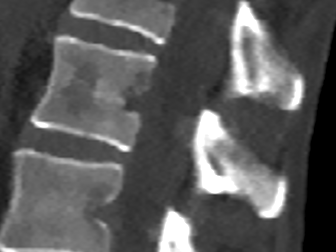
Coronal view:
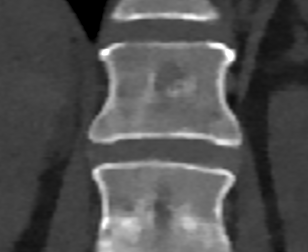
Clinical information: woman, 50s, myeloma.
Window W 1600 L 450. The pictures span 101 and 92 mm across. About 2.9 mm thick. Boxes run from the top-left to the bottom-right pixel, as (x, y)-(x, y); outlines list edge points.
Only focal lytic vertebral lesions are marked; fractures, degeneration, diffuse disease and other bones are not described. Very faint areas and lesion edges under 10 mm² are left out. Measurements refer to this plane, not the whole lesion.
Sagittal and coronal CT close-ups of one vertebra, monoenergetic 40 keV image; low-dose, no contrast.
Thoracic and lumbar spine.
The pictures are centered on L1. Neighbors in view: T12 and L2.
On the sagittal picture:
| Finding | Size | Location |
|---|---|---|
| focal lytic lesion | 16 by 9 mm | (61, 63)-(95, 114) |
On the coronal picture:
| Label | Size on this cut | Position |
|---|---|---|
| focal lytic lesion | 10 by 7 mm | (154, 63)-(185, 95) |
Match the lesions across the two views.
The lesion at (61, 63)-(95, 114) (sagittal) is the one at (154, 63)-(185, 95) (coronal): 10 mm front to back, 9 mm side to side, 15 mm tall.